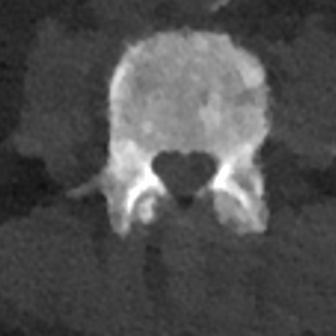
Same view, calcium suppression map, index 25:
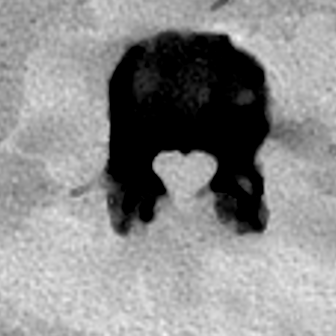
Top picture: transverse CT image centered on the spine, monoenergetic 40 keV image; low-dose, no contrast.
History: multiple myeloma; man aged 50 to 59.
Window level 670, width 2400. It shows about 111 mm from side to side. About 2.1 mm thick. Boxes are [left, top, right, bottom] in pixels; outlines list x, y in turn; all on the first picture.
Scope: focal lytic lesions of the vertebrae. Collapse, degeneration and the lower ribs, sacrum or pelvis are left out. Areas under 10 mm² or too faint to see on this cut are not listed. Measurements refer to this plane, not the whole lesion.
Region: lumbar spine.
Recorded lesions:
No focal lytic lesion is marked on this image.